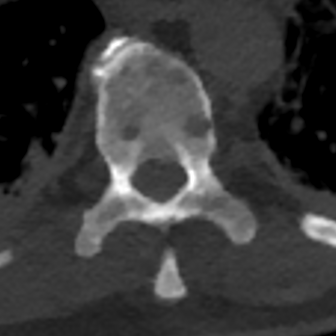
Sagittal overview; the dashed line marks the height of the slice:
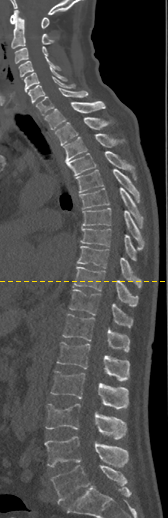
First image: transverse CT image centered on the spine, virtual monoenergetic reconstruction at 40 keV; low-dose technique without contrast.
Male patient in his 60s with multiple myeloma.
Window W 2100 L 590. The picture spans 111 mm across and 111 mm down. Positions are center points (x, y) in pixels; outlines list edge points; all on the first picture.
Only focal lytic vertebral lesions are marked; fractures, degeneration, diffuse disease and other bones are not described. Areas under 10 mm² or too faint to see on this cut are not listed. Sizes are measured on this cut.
Levels in the slice: T9 and T10.
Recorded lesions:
| Label | Size on this cut | Position |
|---|---|---|
| focal osteolytic lesion | 6 x 5 mm | center (130, 133) |
| focal osteolytic lesion | 7 x 4 mm | center (175, 76) |
| focal osteolytic lesion | 9 x 8 mm | center (197, 125) |